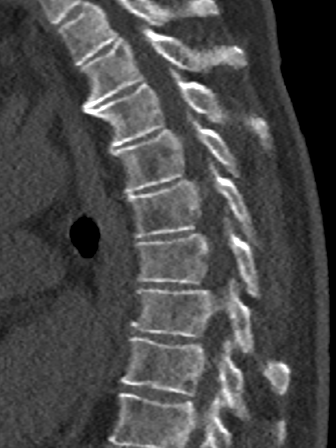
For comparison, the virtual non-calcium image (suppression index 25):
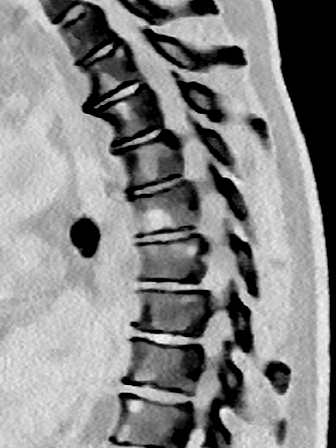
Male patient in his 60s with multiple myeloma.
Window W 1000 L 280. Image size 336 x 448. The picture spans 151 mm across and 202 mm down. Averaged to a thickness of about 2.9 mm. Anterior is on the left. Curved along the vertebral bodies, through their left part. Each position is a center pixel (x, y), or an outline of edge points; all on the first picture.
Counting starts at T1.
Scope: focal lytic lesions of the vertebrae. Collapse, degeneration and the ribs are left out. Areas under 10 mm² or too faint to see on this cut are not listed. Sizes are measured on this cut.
Top picture: sagittal reconstruction of a spine CT, standard (polyenergetic) image; non-contrast, dual-layer spectral CT.
Vertebrae in view: T1 to T10.
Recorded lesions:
0.7 x 0.4 cm focal lytic lesion, at center (73, 38).
1.0 x 0.6 cm focal lytic lesion, at center (109, 80).
0.4 x 0.3 cm focal lytic lesion, at center (119, 52).
1.0 x 0.5 cm focal lytic lesion, at center (126, 111).
1.3 x 0.8 cm focal lytic lesion, at center (148, 167).
0.8 x 0.5 cm focal lytic lesion, at center (162, 149).
1.3 x 1.1 cm focal lytic lesion, at center (156, 218).
0.6 x 0.4 cm focal lytic lesion, at center (191, 248).
1.3 x 0.8 cm focal lytic lesion, at center (145, 368).
0.9 x 0.5 cm focal lytic lesion, at center (123, 433).
0.6 x 0.5 cm focal lytic lesion, at center (136, 406).